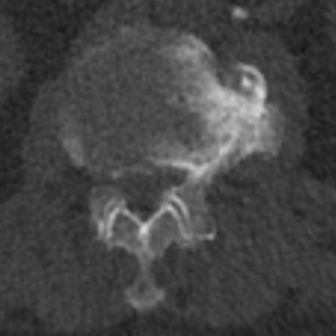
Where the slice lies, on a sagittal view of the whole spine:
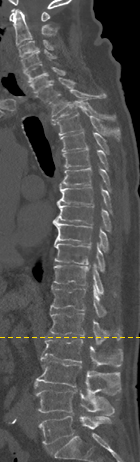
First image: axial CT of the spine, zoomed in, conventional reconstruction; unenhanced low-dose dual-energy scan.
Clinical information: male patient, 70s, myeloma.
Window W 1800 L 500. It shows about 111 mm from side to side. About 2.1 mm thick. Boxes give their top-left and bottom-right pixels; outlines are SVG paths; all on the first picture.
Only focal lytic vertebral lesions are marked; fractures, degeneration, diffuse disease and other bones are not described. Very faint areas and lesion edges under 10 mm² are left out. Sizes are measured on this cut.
The slice cuts parts of L1 and L2.
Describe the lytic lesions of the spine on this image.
No lytic lesion was outlined on this cut.